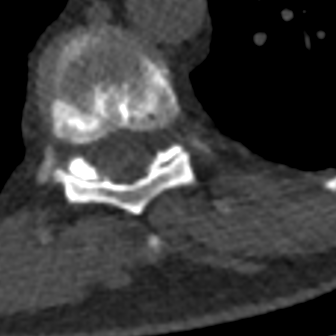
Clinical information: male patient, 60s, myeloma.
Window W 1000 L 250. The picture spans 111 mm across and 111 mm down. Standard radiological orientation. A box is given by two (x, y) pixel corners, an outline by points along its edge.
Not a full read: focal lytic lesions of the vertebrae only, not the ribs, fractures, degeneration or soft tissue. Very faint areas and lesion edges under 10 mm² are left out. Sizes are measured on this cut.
Spine CT, axial close-up, standard (polyenergetic) image; unenhanced low-dose dual-energy scan.
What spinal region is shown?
Region: thoracic spine.
The vertebra's cross-section is at (54, 71)-(194, 213).
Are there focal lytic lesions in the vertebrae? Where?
No lytic lesion was outlined on this cut.